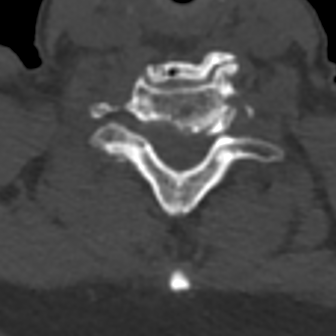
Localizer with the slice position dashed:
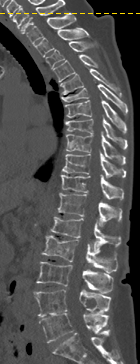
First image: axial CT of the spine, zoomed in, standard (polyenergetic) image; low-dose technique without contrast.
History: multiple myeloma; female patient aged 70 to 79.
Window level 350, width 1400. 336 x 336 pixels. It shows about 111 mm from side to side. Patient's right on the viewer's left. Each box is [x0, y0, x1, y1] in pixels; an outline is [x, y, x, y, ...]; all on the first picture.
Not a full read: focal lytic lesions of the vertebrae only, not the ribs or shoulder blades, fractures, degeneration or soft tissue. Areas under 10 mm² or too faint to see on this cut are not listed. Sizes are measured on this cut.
The slice cuts parts of C5, C6, C7 and T1.
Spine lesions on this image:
Focal osteolytic lesion, 5 by 3 mm, at [180, 106, 191, 117].
Total: one focal osteolytic lesion.